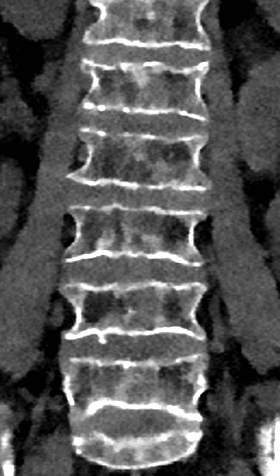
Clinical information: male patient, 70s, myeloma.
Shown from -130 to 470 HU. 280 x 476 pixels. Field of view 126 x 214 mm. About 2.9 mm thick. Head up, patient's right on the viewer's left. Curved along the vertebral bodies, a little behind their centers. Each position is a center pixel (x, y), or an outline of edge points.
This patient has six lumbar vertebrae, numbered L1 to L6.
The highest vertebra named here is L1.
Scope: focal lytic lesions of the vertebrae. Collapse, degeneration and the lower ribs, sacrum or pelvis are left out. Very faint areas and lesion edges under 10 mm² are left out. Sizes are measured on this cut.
Coronal CT reformat of the spine, virtual monoenergetic reconstruction at 40 keV; low-dose, no contrast.
Levels shown: L1 to L6.
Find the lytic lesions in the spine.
Osteolytic lesion, 7 x 4 mm, at center (140, 23). 13 x 10 mm osteolytic lesion, at center (184, 29). Osteolytic lesion, 13 x 9 mm, in 2 parts (size of the first), center (109, 79) and center (128, 87). 10 x 5 mm osteolytic lesion, at center (174, 77). Osteolytic lesion, 13 x 9 mm, at center (176, 152). Osteolytic lesion, 16 x 12 mm, in 4 parts (size of the first), center (175, 233), center (91, 234), center (136, 239) and center (118, 226). 22 x 14 mm osteolytic lesion, at center (105, 307). 15 x 10 mm osteolytic lesion, at center (173, 305). 17 x 8 mm osteolytic lesion, outline (162, 367) (170, 369) (179, 367) (178, 378) (181, 381) (180, 384) (183, 386) (192, 385) (192, 387) (188, 388) (182, 386) (176, 388) (173, 381) (159, 373) (159, 370).
In all, nine osteolytic lesions on this image. The largest measures 22 x 14 mm.